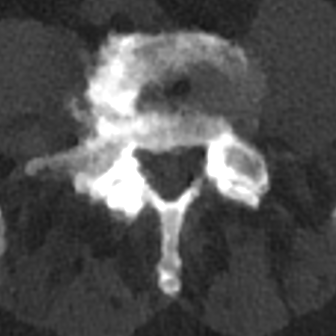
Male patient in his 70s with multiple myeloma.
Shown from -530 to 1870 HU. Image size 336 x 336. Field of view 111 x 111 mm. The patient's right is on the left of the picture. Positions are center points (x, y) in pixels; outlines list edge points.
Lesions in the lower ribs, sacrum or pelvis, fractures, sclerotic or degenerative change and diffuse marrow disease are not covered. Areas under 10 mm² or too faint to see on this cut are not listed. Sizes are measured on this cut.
Transverse CT image centered on the spine, 40 keV virtual monoenergetic image; low-dose technique without contrast.
Lumbar spine.
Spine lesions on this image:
No focal lytic lesion is marked on this image.